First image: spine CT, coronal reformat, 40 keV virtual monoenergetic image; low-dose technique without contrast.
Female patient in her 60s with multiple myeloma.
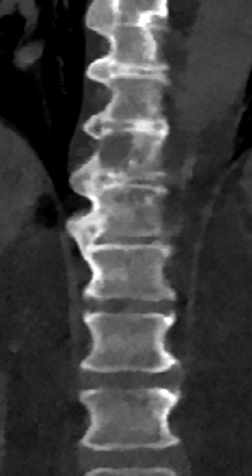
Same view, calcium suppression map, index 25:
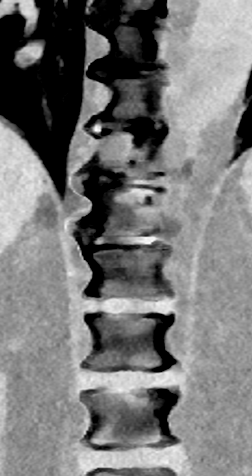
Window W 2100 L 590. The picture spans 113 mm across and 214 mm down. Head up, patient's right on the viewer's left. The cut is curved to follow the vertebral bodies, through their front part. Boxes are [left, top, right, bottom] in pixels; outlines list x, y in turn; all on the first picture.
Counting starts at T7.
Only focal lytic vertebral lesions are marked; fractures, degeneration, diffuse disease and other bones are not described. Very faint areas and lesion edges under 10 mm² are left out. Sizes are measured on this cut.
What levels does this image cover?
Vertebrae in view: T7 to L3.
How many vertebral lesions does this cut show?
Two focal osteolytic lesions.
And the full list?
- 17 by 13 mm focal osteolytic lesion, at [99, 134, 131, 165].
- 6 by 3 mm focal osteolytic lesion, at [123, 395, 135, 402].